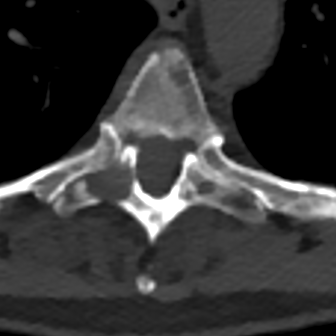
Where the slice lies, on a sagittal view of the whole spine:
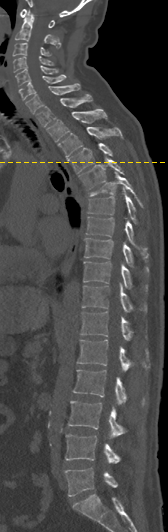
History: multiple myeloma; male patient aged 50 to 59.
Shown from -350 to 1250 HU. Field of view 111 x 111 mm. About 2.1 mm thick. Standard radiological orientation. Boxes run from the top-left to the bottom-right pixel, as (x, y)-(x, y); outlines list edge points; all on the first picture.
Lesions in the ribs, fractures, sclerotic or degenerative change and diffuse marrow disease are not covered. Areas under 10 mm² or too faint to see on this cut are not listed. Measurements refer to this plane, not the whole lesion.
First image: axial CT slice, enlarged on the vertebra, virtual monoenergetic reconstruction at 40 keV; non-contrast, dual-layer spectral CT.
Levels in the slice: T4 and T5.
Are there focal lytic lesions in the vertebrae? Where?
| Label | Size on this cut | Position |
|---|---|---|
| focal lytic lesion | 10 x 6 mm | (170, 70)-(191, 95) |
| focal lytic lesion | 14 x 11 mm | (88, 167)-(129, 199) |